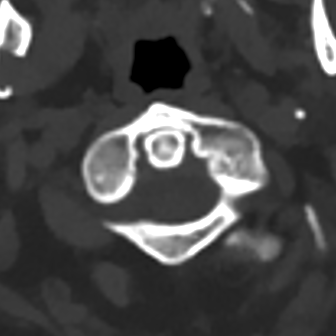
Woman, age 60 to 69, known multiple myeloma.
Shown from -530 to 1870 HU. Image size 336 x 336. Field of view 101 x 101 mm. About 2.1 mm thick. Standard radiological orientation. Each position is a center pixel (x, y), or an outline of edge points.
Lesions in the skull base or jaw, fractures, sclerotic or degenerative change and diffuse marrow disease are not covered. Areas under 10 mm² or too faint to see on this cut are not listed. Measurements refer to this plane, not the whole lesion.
Spine CT, axial close-up, virtual monoenergetic reconstruction at 40 keV; low-dose technique without contrast.
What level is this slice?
The slice cuts parts of C1 and C2.
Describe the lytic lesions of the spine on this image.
No lytic lesion is recorded on this cut.